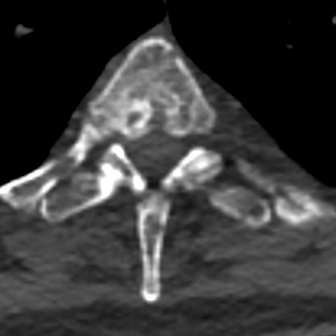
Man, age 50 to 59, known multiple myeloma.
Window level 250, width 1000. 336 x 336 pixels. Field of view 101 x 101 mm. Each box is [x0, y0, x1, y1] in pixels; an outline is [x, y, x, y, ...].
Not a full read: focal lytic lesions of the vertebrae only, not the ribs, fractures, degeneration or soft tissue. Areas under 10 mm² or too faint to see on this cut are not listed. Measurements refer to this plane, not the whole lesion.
Spine CT, axial close-up, standard (polyenergetic) image; low-dose, no contrast.
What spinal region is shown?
Thoracic spine.
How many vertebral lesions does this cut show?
One osteolytic lesion.
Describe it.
- Osteolytic lesion, 12 mm, seen as 3 separate areas, of which the first was measured, outline [173, 67, 185, 78, 191, 93, 189, 104, 173, 90, 170, 81, 161, 78, 166, 70], outline [155, 46, 162, 48, 161, 58, 147, 68, 136, 68, 142, 56, 153, 56, 151, 50] and [179, 108, 190, 123].